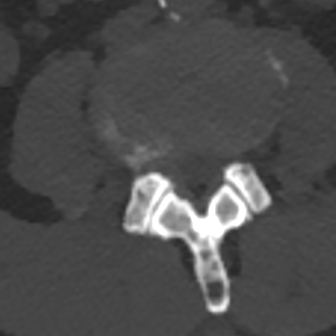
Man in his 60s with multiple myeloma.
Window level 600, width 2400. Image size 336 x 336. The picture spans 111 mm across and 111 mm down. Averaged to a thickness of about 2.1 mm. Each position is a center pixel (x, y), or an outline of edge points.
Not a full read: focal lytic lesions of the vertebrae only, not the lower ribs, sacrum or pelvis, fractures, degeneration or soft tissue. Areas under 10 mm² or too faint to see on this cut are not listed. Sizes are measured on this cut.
Spine CT, axial close-up, virtual monoenergetic reconstruction at 40 keV; non-contrast, dual-layer spectral CT.
The slice lies in the lumbar spine.
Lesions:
- Focal osteolytic lesion, 6 by 4 mm, at center (215, 289).